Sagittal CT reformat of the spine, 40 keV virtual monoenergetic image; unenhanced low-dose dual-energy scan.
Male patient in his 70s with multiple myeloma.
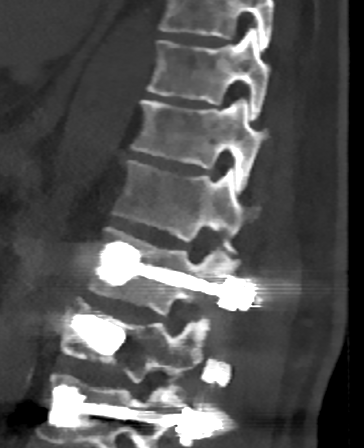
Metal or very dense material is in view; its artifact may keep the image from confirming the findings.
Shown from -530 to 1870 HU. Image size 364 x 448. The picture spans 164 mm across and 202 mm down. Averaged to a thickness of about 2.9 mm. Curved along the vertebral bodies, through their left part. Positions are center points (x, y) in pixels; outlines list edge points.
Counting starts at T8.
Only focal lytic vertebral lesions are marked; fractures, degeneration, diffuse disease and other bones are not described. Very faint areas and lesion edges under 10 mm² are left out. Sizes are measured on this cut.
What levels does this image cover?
The image shows T8 to L2.
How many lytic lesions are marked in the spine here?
One focal osteolytic lesion.
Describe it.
- Focal osteolytic lesion, 5 mm, at center (191, 61).